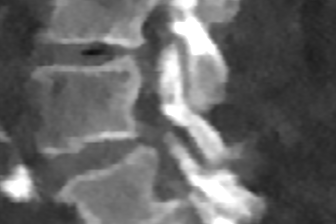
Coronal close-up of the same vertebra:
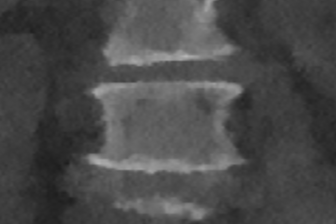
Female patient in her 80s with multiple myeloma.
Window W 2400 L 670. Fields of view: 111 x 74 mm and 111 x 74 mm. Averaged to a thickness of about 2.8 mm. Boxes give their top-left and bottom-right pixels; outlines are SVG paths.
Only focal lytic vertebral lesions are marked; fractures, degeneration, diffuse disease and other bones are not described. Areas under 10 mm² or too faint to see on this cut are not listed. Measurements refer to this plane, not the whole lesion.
Two enlarged CT reformats of a vertebra, sagittal then coronal, virtual monoenergetic reconstruction at 40 keV; low-dose, no contrast.
Lumbar spine.
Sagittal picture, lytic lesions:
| Finding | Size | Location |
|---|---|---|
| lytic lesion | 5 mm | x1=51 y1=81 x2=61 y2=95 |
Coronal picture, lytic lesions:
| Label | Size on this cut | Position |
|---|---|---|
| lytic lesion | 8 mm | x1=193 y1=96 x2=216 y2=114 |
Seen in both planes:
The lesion at x1=51 y1=81 x2=61 y2=95 (sagittal) is the one at x1=193 y1=96 x2=216 y2=114 (coronal): 3 mm front to back, 8 mm side to side, 6 mm tall.